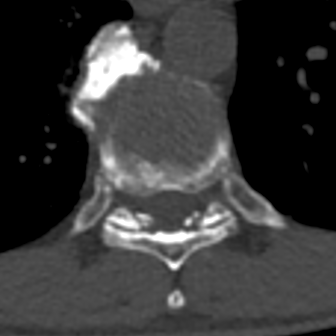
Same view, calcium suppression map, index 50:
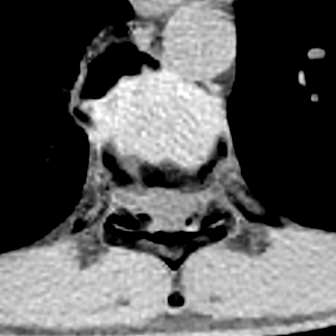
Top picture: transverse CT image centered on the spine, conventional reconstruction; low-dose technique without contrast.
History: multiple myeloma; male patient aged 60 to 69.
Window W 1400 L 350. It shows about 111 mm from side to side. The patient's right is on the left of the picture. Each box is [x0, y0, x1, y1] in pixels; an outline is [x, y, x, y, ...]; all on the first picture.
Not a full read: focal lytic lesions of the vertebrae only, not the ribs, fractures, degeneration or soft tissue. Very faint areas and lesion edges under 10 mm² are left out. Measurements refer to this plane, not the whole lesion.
Thoracic spine.
Spine lesions on this image:
No lytic lesion was outlined on this cut.